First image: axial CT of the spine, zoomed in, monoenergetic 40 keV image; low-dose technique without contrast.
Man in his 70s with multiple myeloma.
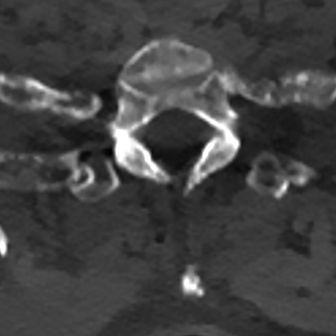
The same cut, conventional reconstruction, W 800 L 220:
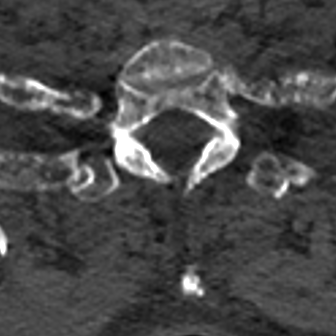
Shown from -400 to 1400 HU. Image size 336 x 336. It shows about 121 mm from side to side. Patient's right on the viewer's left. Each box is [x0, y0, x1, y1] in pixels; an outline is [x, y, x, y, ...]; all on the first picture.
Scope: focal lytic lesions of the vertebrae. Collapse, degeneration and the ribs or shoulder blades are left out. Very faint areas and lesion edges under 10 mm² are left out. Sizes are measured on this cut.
Cervical and thoracic spine.
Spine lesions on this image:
| Label | Size on this cut | Position |
|---|---|---|
| lytic lesion | 11 by 5 mm | [132, 48, 155, 71] |
| lytic lesion | 10 by 6 mm | [194, 78, 218, 101] |